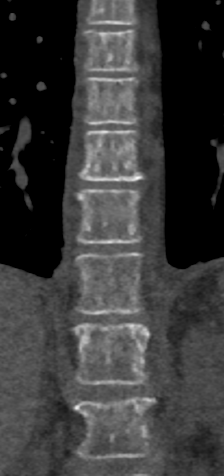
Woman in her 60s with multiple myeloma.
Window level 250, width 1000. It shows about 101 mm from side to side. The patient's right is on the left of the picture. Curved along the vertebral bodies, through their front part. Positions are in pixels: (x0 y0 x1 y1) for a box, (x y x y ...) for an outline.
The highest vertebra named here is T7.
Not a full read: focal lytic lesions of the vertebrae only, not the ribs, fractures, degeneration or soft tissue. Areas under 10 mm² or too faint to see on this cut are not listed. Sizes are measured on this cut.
Coronal reconstruction of a spine CT, standard (polyenergetic) image; unenhanced low-dose dual-energy scan.
Vertebrae in view: T7 to L2.
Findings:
0.6 x 0.4 cm osteolytic lesion, at (93 226 102 237). Osteolytic lesion, 0.5 x 0.3 cm, at (91 331 101 337). Osteolytic lesion, 1.4 x 0.9 cm, in 2 parts (size of the first), (110 353 129 379) and (117 336 133 350).
Total: three osteolytic lesions. Largest: 1.4 x 0.9 cm.